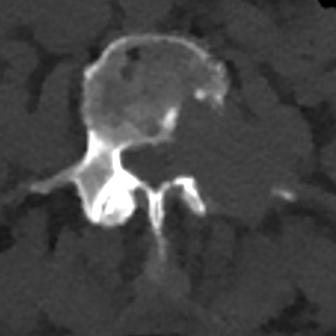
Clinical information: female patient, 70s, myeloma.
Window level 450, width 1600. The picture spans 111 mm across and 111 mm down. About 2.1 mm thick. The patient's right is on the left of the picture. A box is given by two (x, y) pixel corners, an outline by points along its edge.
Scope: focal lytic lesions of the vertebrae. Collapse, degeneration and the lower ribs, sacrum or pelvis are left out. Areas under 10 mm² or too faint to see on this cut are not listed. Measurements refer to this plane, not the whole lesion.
Axial CT of the spine, zoomed in, monoenergetic 40 keV image; low-dose technique without contrast.
Region: lumbar spine.
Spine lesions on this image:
- 0.5 x 0.4 cm focal lytic lesion, in 2 parts (size of the first), (126, 46)-(139, 61) and (120, 66)-(132, 80).
- 1.0 x 0.7 cm focal lytic lesion, at (182, 96)-(210, 118).